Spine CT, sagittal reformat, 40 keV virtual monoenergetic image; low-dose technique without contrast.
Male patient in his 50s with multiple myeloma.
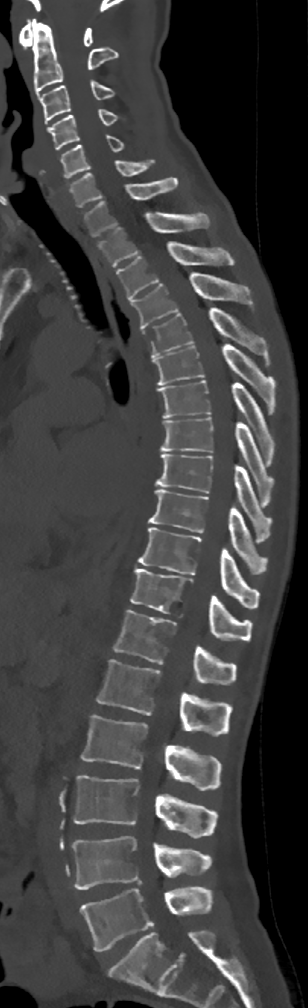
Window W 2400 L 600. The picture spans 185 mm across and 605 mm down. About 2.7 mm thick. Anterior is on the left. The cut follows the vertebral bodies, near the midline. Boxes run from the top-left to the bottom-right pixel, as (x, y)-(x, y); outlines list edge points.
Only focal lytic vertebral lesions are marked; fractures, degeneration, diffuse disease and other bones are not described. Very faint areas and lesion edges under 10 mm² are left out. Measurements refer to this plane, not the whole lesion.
The image shows C1 to L5.
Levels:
C1: (19, 19)-(92, 46)
C2: (32, 21)-(118, 94)
C3: (39, 80)-(115, 123)
C4: (48, 108)-(118, 149)
C5: (60, 135)-(123, 177)
C6: (69, 160)-(148, 207)
C7: (84, 177)-(177, 236)
T1: (98, 212)-(209, 266)
T2: (116, 242)-(233, 299)
T3: (130, 273)-(250, 327)
T4: (143, 308)-(268, 364)
T5: (153, 344)-(275, 413)
T6: (157, 381)-(273, 465)
T7: (162, 417)-(273, 506)
T8: (156, 454)-(270, 542)
T9: (149, 489)-(266, 574)
T10: (139, 527)-(258, 608)
T11: (130, 569)-(252, 640)
T12: (113, 610)-(235, 685)
L1: (96, 660)-(231, 735)
L2: (81, 715)-(220, 790)
L3: (73, 775)-(217, 837)
L4: (72, 836)-(211, 889)
L5: (80, 887)-(211, 951)
Spine lesions on this image:
- 8 x 5 mm focal osteolytic lesion, at (39, 57)-(46, 69).
- 10 x 5 mm focal osteolytic lesion, at (145, 326)-(156, 340).
- 9 x 7 mm focal osteolytic lesion, at (160, 500)-(172, 513).
- 11 x 6 mm focal osteolytic lesion, at (187, 541)-(197, 556).
- 11 x 9 mm focal osteolytic lesion, at (169, 601)-(183, 616).
- 6 x 4 mm focal osteolytic lesion, at (125, 632)-(132, 640).
- 15 x 11 mm focal osteolytic lesion, at (154, 630)-(172, 652).
- 7 x 3 mm focal osteolytic lesion, at (113, 690)-(118, 700).
- 19 x 7 mm focal osteolytic lesion, at (130, 898)-(144, 928).